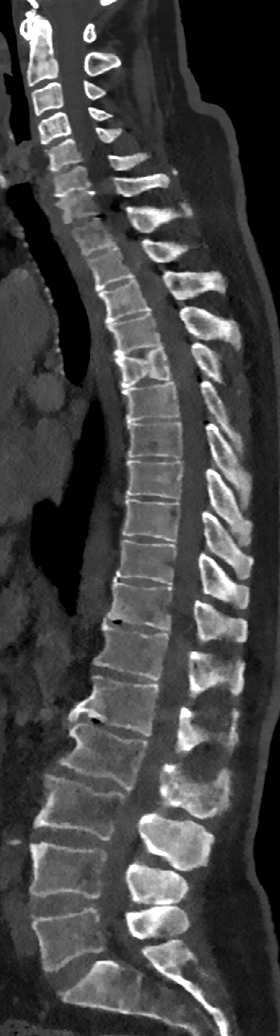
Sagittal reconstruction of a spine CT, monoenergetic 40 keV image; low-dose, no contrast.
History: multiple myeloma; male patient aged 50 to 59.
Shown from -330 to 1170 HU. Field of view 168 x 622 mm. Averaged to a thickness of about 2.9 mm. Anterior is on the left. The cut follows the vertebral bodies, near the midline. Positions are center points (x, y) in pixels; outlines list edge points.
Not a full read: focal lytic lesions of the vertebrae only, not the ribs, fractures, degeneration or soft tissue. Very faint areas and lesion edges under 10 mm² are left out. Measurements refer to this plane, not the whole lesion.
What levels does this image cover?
Levels shown: C1 to L5.
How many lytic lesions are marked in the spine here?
Three focal osteolytic lesions.
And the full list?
Focal osteolytic lesion, 5 by 3 mm, at center (35, 61).
Focal osteolytic lesion, 6 by 5 mm, at center (153, 445).
Focal osteolytic lesion, 7 by 4 mm, at center (173, 510).